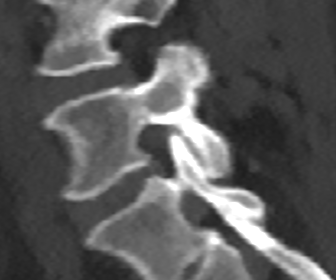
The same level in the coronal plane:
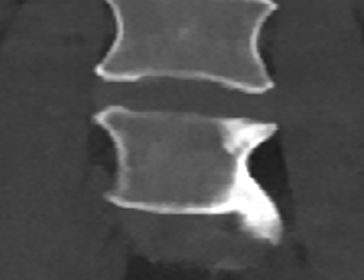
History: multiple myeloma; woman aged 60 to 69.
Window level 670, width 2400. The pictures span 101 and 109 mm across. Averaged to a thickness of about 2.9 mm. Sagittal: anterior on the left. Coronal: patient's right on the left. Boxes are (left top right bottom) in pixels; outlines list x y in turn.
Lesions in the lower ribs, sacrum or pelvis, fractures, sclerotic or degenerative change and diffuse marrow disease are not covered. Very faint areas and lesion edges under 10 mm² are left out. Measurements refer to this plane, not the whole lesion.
Spine CT, one level in sagittal and coronal reformats, virtual monoenergetic reconstruction at 40 keV; low-dose, no contrast.
The pictures show the lumbar spine.
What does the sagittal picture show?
No focal lytic lesion is marked on this image.
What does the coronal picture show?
No lytic lesion is recorded on this cut.